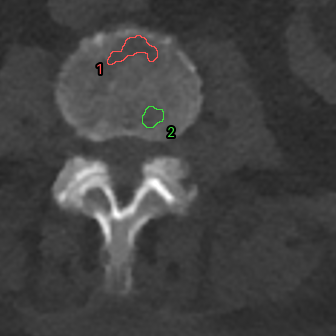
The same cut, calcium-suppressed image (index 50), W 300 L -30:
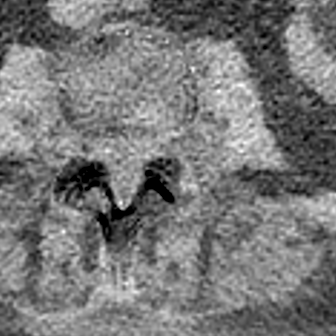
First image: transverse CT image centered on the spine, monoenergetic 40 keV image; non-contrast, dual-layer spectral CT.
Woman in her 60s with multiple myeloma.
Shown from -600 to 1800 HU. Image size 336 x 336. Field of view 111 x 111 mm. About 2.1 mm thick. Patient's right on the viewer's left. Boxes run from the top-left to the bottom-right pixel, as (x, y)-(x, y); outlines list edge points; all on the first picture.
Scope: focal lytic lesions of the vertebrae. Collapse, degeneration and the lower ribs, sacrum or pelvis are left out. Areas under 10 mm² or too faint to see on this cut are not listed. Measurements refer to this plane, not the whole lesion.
The slice lies in the lumbar spine.
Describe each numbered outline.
1. Osteolytic lesion, 16 x 8 mm, outline (137, 36) (143, 38) (149, 46) (155, 49) (156, 56) (152, 60) (149, 59) (147, 52) (136, 51) (120, 60) (108, 62) (113, 52) (121, 52) (126, 41).
2. Osteolytic lesion, 7 x 6 mm, at (143, 107)-(162, 126).